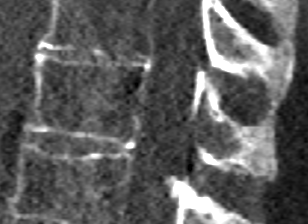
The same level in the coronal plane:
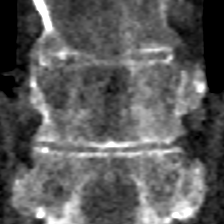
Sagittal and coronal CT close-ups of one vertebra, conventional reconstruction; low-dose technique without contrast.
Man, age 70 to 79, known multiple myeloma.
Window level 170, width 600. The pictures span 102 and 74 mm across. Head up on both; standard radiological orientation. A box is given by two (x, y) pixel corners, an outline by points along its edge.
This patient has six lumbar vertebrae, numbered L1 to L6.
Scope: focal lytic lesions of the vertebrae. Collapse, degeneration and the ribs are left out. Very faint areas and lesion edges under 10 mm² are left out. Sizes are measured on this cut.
Thoracic spine.
The pictures are centered on T11. Also in view: T9, T10 and T12.
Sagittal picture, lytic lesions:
- Osteolytic lesion, 12 by 5 mm, outline (95, 7) (101, 10) (100, 16) (104, 28) (108, 31) (108, 37) (100, 41) (97, 40) (97, 29) (88, 20) (89, 16) (97, 13).
- Osteolytic lesion, 6 by 6 mm, seen as 2 separate areas, of which the first was measured, (84, 66)-(102, 83) and (47, 76)-(60, 91).
- Osteolytic lesion, 25 by 11 mm, outline (140, 68) (143, 69) (140, 75) (140, 85) (127, 98) (129, 103) (135, 106) (130, 114) (132, 118) (130, 136) (123, 141) (117, 136) (119, 131) (115, 127) (109, 130) (110, 136) (106, 136) (102, 117) (118, 109) (119, 103) (113, 96) (122, 95) (124, 92) (121, 78) (128, 77) (132, 71).
- Osteolytic lesion, 12 by 8 mm, at (26, 172)-(55, 200).
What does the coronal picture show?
Osteolytic lesion, partly visible, at (64, 0)-(87, 20).
Osteolytic lesion, 9 by 8 mm, at (42, 82)-(68, 108).
Osteolytic lesion, 24 by 10 mm, outline (114, 71) (121, 74) (124, 83) (124, 89) (114, 96) (118, 99) (120, 127) (115, 134) (121, 139) (116, 141) (111, 137) (106, 137) (103, 140) (97, 138) (93, 140) (91, 138) (94, 129) (91, 124) (99, 121) (104, 114) (106, 96) (103, 92).
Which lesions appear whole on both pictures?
The lesion at (102, 68)-(143, 141) (sagittal) is the one at (91, 71)-(124, 141) (coronal): 14 mm front to back, 11 mm side to side, 24 mm tall.